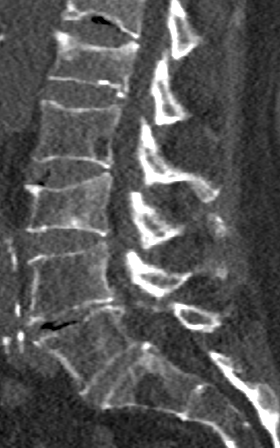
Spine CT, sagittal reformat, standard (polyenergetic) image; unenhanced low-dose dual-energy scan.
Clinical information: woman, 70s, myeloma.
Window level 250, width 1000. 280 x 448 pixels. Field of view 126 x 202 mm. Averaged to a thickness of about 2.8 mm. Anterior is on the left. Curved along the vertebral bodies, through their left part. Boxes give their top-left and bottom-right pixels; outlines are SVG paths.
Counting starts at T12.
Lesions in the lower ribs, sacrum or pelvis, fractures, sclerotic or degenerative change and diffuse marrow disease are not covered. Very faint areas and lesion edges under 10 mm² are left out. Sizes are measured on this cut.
Vertebrae in view: T12 to L5.
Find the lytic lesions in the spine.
Focal osteolytic lesion, 13 by 7 mm, at x1=59 y1=58 x2=85 y2=75. Focal osteolytic lesion, 10 by 6 mm, at x1=94 y1=138 x2=107 y2=159. Focal osteolytic lesion, 16 by 5 mm, at x1=103 y1=315 x2=125 y2=344.
Summary: three focal osteolytic lesions. Largest: 16 by 5 mm.